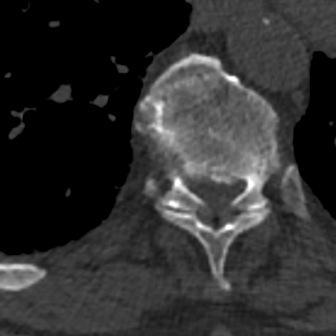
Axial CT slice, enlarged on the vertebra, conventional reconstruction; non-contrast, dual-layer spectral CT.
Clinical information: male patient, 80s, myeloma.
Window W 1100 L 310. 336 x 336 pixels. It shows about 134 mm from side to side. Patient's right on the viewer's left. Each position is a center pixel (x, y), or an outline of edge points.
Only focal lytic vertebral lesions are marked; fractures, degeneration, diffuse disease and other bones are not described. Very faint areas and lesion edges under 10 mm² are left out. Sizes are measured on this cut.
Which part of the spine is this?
Thoracic spine.
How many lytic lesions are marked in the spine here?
One focal lytic lesion.
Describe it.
Focal lytic lesion, 8 x 5 mm, at center (220, 95).